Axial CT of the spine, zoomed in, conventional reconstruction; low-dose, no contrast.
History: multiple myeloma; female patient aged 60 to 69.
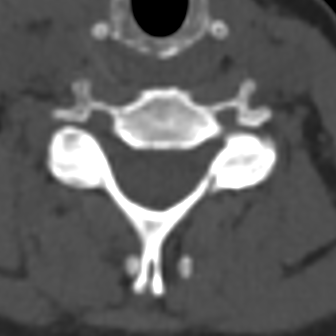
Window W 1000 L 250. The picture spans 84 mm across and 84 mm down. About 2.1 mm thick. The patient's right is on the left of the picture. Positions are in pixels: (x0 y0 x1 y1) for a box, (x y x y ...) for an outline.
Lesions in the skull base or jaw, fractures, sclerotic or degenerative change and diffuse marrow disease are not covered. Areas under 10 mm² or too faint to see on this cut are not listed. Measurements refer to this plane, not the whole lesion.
The slice lies in the cervical spine.
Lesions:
No focal lytic lesion is marked on this image.